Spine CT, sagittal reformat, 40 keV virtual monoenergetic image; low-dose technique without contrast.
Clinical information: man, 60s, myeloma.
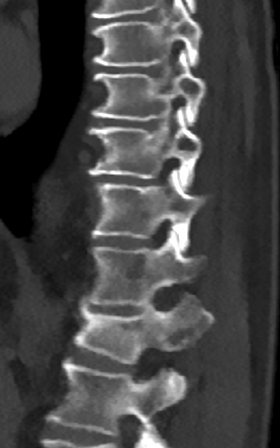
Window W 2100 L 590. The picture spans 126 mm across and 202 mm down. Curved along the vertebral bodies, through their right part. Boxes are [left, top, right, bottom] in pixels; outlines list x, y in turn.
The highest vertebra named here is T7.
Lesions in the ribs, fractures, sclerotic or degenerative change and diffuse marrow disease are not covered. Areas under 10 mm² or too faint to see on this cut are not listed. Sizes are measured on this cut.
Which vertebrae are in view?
Levels shown: T7 to L3.
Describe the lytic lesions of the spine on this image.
- 12 mm focal osteolytic lesion, at [126, 254, 144, 279].